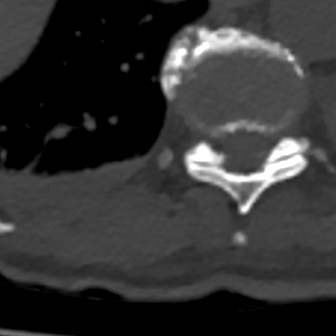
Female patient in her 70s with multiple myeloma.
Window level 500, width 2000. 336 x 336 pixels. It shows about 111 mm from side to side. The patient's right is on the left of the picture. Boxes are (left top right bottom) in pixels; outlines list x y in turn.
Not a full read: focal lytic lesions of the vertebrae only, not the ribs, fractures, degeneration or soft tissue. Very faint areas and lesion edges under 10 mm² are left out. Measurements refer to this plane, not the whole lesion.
Axial CT slice, enlarged on the vertebra, virtual monoenergetic reconstruction at 40 keV; non-contrast, dual-layer spectral CT.
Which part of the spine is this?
Thoracic spine.
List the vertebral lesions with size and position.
No lytic lesion was outlined on this cut.